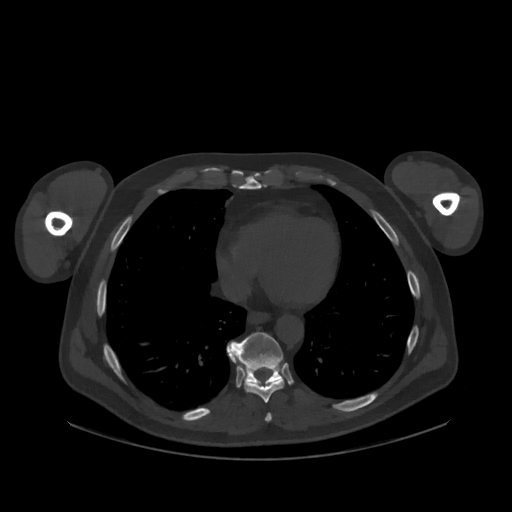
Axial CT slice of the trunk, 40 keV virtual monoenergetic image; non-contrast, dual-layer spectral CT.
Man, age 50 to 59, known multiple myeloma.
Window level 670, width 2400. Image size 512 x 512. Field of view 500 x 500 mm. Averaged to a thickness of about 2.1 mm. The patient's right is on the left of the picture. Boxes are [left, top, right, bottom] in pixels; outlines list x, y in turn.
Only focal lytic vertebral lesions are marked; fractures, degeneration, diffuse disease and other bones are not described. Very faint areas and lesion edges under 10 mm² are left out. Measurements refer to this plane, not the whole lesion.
Thoracic spine.
The vertebra's cross-section is at [229, 332, 282, 382].
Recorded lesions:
No focal lytic lesion is marked on this image.